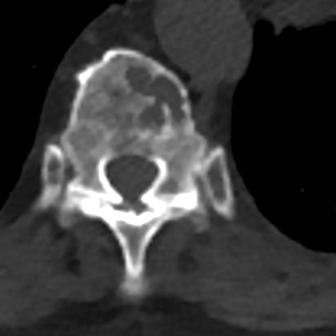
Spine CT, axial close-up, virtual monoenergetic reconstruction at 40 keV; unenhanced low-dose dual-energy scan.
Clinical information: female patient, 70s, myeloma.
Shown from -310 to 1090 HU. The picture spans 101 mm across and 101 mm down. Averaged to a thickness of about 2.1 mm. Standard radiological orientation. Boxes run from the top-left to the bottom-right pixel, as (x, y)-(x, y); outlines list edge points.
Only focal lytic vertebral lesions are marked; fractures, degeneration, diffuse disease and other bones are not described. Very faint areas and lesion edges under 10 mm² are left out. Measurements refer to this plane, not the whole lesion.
Region: thoracic spine.
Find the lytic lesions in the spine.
Osteolytic lesion, 23 x 14 mm, outline (131, 67) (144, 68) (150, 75) (150, 83) (157, 77) (166, 77) (180, 95) (180, 107) (185, 118) (163, 102) (159, 106) (163, 124) (159, 128) (144, 125) (139, 117) (146, 107) (155, 104) (155, 98) (147, 93) (142, 94) (129, 84) (126, 72).